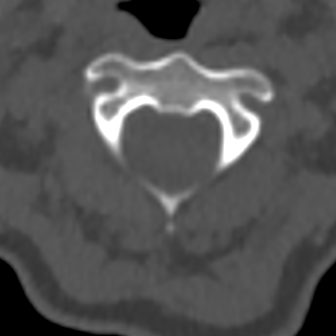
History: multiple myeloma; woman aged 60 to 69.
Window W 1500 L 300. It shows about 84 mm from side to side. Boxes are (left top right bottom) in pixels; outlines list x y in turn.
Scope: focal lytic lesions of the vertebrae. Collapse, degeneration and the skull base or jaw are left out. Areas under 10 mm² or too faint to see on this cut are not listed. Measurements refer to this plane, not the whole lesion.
Axial CT slice, enlarged on the vertebra, standard (polyenergetic) image; low-dose technique without contrast.
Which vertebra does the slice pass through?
This is C2.
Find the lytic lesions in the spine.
No focal lytic lesion is marked on this image.